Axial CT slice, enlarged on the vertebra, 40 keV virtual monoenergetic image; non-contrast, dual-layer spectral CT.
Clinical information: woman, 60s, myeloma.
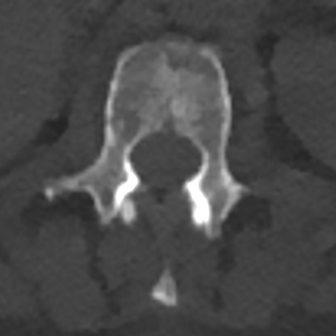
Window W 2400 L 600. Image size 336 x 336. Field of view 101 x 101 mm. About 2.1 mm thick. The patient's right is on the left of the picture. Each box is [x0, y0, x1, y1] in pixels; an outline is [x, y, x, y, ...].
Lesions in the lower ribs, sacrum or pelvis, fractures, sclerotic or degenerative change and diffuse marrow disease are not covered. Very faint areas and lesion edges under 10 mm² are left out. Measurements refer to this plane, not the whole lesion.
Region: thoracic and lumbar spine.
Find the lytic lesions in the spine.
6 mm focal lytic lesion, at [127, 115, 139, 135]. Focal lytic lesion, 6 mm, at [200, 62, 217, 77].
Total: two focal lytic lesions.